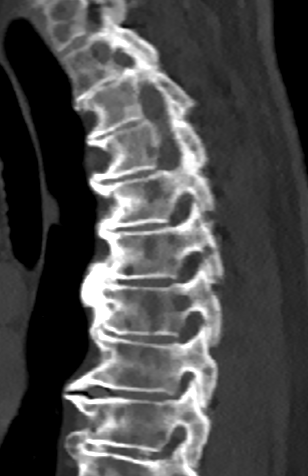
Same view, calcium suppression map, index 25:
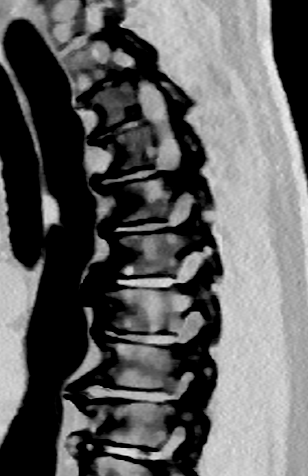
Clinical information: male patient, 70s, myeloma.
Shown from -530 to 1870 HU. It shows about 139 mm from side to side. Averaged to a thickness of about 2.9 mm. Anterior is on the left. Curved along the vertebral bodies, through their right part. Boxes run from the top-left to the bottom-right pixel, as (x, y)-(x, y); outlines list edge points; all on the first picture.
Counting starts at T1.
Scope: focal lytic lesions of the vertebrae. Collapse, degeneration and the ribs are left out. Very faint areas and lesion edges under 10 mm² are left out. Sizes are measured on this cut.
First image: spine CT, sagittal reformat, virtual monoenergetic reconstruction at 40 keV; low-dose, no contrast.
Vertebrae in view: T1 to T10.
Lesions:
Osteolytic lesion, 17 x 9 mm, at (53, 5)-(73, 41). Osteolytic lesion, 6 x 5 mm, at (79, 75)-(89, 88). 10 x 8 mm osteolytic lesion, at (91, 43)-(108, 63). Osteolytic lesion, 5 x 4 mm, at (146, 146)-(156, 157). 12 x 9 mm osteolytic lesion, at (144, 180)-(167, 202). Osteolytic lesion, 4 x 3 mm, at (125, 266)-(132, 274). 10 x 6 mm osteolytic lesion, at (144, 237)-(156, 259). Osteolytic lesion, 5 x 3 mm, at (167, 234)-(173, 243). Osteolytic lesion, 18 x 7 mm, at (145, 292)-(160, 330). 8 x 7 mm osteolytic lesion, at (172, 296)-(189, 310).
Total: ten osteolytic lesions.